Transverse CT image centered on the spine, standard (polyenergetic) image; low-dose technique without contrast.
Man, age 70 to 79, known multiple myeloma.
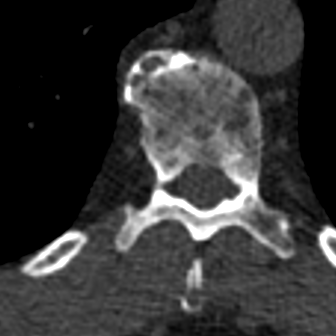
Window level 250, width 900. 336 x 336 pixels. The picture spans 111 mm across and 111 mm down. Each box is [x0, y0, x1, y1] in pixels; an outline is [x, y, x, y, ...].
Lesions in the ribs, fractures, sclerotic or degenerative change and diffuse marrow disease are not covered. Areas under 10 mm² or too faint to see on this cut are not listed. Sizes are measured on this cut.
The slice lies in the thoracic spine.
Vertebra: [116, 51, 292, 257].
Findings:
- Focal osteolytic lesion, 7 x 4 mm, at [143, 57, 162, 70].
- Focal osteolytic lesion, 6 x 4 mm, at [193, 125, 209, 139].
- Focal osteolytic lesion, 9 x 6 mm, seen as 2 separate areas, of which the first was measured, outline [236, 107, 241, 107, 248, 114, 248, 123, 240, 133, 232, 132, 225, 127, 226, 123, 234, 117] and [237, 89, 251, 103]; about 10 HU inside.